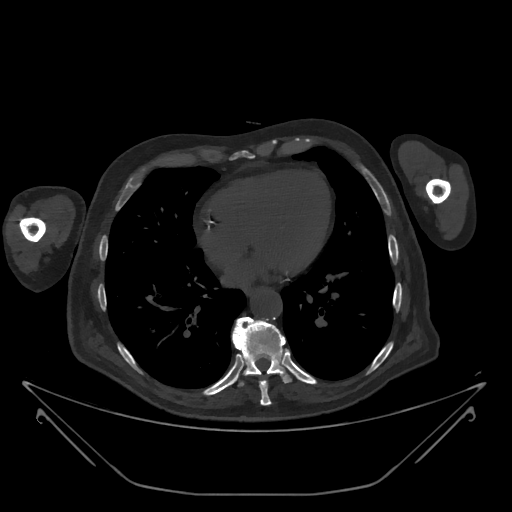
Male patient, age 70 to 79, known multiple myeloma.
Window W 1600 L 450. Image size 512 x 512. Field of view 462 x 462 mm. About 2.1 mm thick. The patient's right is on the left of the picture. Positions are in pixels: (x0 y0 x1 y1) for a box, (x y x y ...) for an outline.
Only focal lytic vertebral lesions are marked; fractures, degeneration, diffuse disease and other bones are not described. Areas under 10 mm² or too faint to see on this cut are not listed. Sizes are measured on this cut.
Transverse CT image of the body, virtual monoenergetic reconstruction at 40 keV; low-dose, no contrast.
Region: thoracic spine.
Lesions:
No lytic lesion was outlined on this cut.